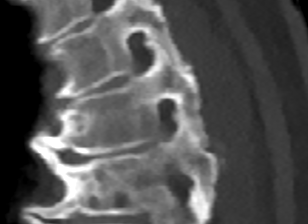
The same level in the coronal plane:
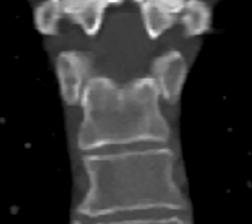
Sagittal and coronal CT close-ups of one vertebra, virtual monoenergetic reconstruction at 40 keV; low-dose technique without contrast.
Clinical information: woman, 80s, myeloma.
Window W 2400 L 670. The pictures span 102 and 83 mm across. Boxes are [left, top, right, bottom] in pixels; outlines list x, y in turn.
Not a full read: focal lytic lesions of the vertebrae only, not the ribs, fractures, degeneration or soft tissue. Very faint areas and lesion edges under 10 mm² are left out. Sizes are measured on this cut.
The pictures show the thoracic spine.
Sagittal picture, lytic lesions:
No lytic lesion was outlined on this cut.
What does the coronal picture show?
No lytic lesion was outlined on this cut.